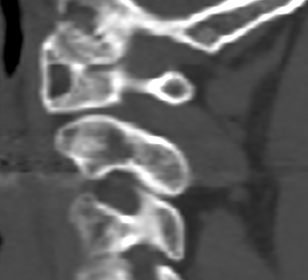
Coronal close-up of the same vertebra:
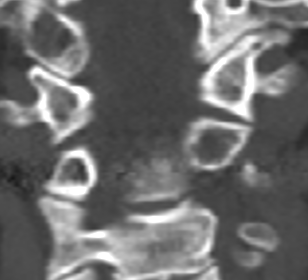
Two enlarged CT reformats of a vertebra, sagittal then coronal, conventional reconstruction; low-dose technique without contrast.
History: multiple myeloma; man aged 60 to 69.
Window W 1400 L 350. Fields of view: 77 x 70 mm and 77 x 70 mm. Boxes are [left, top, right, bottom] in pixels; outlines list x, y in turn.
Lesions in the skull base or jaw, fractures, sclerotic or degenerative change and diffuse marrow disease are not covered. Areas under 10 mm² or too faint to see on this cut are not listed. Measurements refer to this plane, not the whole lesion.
Cervical spine.
Centered on C2. Also in view: C1, C3 and C4.
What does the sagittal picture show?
7 x 6 mm lytic lesion, at [102, 133, 128, 159].
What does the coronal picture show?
6 x 6 mm lytic lesion, at [198, 134, 221, 159].
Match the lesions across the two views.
Sagittal [102, 133, 128, 159] matches coronal [198, 134, 221, 159]; AP 7 mm, transverse 6 mm, craniocaudal 7 mm.